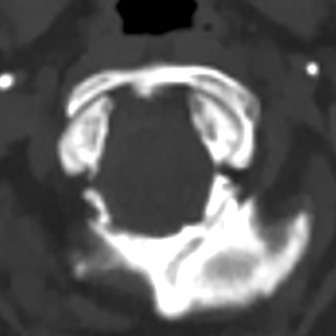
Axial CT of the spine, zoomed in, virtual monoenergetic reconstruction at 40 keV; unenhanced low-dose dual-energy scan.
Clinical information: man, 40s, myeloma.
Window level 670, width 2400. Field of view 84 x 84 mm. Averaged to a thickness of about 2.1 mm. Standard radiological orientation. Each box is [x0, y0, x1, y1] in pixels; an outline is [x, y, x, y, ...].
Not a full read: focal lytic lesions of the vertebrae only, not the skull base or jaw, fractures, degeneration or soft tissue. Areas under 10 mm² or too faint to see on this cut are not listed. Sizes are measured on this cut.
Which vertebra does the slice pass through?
This is C1.
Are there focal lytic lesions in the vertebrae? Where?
No lytic lesion was outlined on this cut.